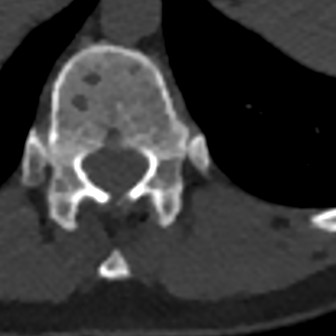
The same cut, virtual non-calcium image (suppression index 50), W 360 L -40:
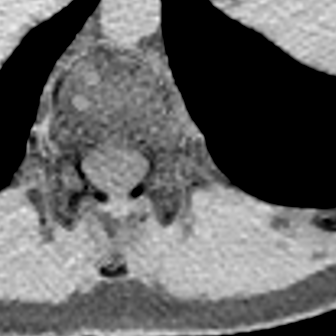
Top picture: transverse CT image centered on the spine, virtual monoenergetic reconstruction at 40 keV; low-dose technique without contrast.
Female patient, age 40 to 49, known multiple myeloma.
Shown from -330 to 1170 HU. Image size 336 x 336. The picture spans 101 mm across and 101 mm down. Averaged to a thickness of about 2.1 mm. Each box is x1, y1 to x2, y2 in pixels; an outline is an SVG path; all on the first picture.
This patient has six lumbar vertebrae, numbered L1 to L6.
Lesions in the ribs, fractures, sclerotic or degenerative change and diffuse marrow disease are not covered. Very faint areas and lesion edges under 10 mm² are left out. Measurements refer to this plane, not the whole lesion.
The slice lies in the thoracic spine.
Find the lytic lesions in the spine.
5 x 4 mm focal osteolytic lesion, at x1=72 y1=95 x2=87 y2=110. 5 x 4 mm focal osteolytic lesion, at x1=83 y1=72 x2=100 y2=84.
Summary: two focal osteolytic lesions.